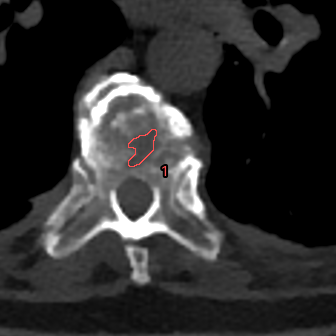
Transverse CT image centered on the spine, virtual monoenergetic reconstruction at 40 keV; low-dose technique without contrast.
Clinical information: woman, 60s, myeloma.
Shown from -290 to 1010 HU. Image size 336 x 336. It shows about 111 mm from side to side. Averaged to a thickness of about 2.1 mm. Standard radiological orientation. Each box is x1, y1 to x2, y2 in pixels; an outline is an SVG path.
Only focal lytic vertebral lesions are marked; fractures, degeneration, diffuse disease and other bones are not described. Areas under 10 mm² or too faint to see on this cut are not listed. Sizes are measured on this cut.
Thoracic spine.
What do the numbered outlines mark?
1. Focal lytic lesion, 14 x 7 mm, outline M152 130L155 131L152 149L138 163L130 165L129 161L136 154V148L129 144Z.